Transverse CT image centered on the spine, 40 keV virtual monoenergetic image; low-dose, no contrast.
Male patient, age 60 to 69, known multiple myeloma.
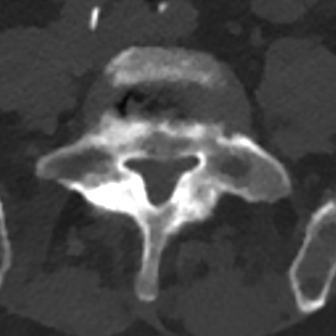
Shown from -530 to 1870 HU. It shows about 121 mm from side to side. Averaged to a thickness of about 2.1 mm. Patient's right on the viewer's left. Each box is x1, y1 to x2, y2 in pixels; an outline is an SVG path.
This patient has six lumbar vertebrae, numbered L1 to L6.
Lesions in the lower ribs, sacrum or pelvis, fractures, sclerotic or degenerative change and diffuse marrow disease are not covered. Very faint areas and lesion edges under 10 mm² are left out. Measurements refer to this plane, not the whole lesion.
Region: lumbar spine.
Lesions:
No lytic lesion was outlined on this cut.